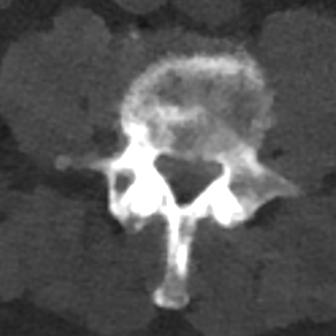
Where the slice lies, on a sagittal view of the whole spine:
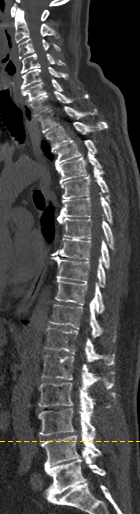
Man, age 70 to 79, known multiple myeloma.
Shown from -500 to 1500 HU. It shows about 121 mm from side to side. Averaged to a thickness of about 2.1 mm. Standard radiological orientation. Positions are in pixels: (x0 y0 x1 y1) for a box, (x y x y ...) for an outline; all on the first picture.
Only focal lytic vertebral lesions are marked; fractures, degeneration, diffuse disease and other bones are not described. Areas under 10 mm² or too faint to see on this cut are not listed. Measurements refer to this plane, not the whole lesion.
First image: axial CT slice, enlarged on the vertebra, virtual monoenergetic reconstruction at 40 keV; unenhanced low-dose dual-energy scan.
Levels in the slice: L3 and L4.
The vertebra's cross-section is at (56 57 297 306).
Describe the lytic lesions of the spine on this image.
Osteolytic lesion, 10 by 8 mm, at (173 128 196 149).
In all, one osteolytic lesion on this image.